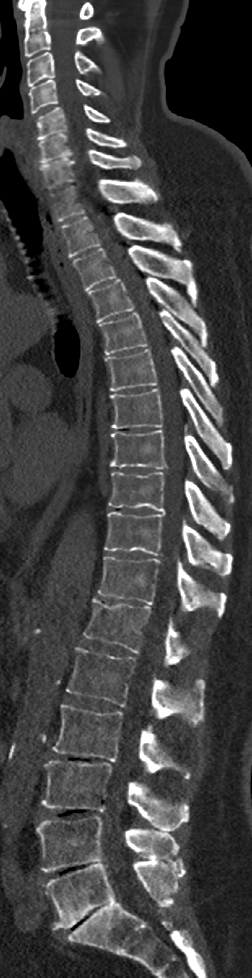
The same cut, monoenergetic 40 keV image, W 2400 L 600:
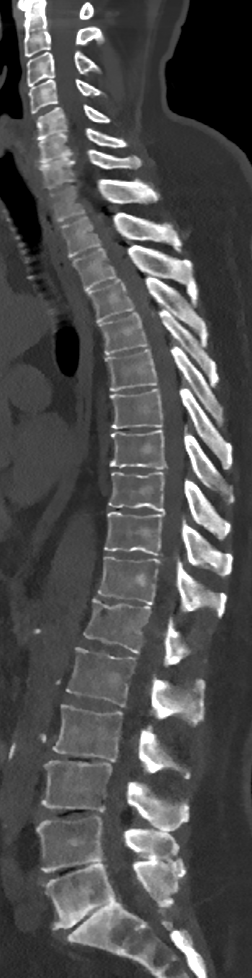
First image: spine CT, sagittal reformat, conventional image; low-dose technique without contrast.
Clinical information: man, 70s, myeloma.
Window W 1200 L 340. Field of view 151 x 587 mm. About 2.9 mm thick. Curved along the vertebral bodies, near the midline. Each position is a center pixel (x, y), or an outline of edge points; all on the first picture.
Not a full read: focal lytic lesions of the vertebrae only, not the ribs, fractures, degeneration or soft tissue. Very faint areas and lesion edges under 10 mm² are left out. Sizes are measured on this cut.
The image shows C1 to L5.
Recorded lesions:
Lytic lesion, 6 x 5 mm, at center (103, 612).
Total: one lytic lesion.